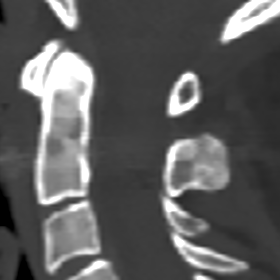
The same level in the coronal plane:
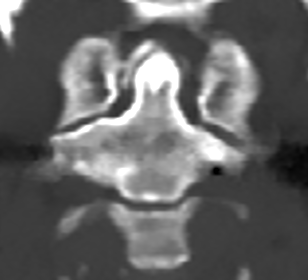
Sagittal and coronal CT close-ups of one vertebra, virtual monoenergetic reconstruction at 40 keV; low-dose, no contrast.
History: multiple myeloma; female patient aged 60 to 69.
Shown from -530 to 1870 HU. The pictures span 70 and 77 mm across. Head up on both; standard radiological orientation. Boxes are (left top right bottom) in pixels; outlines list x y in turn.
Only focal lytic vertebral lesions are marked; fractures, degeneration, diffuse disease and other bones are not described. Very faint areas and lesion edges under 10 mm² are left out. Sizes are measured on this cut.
The pictures show the cervical spine.
Centered on C2. Neighbors in view: C1, C3 and C4.
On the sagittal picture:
No lytic lesion was outlined on this cut.
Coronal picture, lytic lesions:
No lytic lesion is recorded on this cut.